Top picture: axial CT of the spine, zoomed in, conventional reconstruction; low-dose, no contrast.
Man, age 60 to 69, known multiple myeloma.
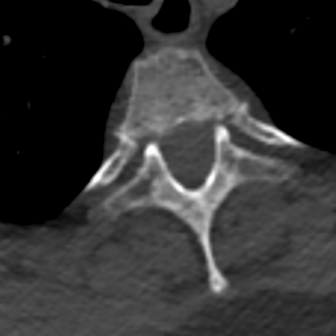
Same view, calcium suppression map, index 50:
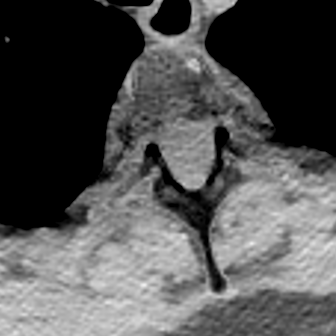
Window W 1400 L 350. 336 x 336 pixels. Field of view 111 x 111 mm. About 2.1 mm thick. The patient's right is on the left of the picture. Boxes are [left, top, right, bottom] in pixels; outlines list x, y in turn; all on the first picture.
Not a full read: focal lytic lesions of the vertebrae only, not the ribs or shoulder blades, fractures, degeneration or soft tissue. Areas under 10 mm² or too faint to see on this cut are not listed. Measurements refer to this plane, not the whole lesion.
Region: thoracic spine.
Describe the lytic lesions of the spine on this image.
No focal lytic lesion is marked on this image.